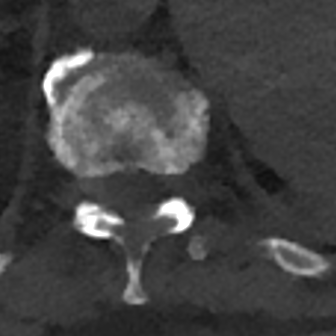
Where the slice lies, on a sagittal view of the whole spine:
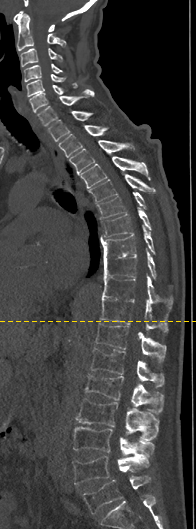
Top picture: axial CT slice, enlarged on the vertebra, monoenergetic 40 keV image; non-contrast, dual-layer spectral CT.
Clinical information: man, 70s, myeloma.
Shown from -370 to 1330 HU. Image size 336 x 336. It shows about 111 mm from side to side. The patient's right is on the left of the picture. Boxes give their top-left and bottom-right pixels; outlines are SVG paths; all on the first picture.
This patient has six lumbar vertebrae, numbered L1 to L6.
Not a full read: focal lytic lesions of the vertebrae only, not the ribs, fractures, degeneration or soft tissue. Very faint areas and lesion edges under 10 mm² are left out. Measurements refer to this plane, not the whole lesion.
The slice cuts parts of T11 and T12.
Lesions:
Osteolytic lesion, 10 x 7 mm, outline M116 133H128L132 137L127 146L131 149L133 158L125 161H116L113 158L112 149L115 145Z.